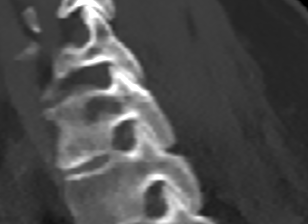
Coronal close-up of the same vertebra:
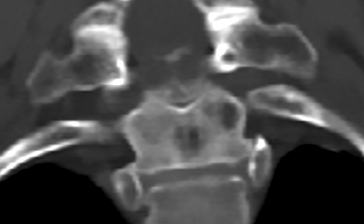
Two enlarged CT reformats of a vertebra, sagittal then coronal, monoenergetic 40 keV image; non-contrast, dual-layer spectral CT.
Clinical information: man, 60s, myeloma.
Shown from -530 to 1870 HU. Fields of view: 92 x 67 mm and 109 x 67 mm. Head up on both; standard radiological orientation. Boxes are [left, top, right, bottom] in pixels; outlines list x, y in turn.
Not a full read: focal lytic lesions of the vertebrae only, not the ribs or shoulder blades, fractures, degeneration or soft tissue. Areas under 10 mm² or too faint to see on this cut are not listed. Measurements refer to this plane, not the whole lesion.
Region: cervical and thoracic spine.
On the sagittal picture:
10 x 6 mm focal osteolytic lesion, outline [95, 98, 118, 106, 101, 109, 95, 120, 88, 119, 87, 103].
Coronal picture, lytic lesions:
Focal osteolytic lesion, 6 x 4 mm, at [181, 131, 198, 150]. Focal osteolytic lesion, 7 x 4 mm, outline [225, 103, 235, 108, 235, 121, 229, 127, 221, 121, 221, 110].
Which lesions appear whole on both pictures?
Sagittal [87, 98, 118, 120] matches coronal [221, 103, 235, 127]; AP 9 mm, transverse 4 mm, craniocaudal 7 mm.